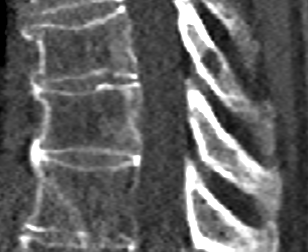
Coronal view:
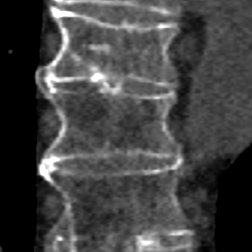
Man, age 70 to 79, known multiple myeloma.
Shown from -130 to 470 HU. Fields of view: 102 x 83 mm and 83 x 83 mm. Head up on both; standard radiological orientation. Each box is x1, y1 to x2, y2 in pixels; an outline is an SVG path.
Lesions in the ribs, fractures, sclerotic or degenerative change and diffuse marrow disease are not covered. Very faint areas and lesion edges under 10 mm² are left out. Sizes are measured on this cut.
Sagittal and coronal CT close-ups of one vertebra, conventional reconstruction; low-dose, no contrast.
Thoracic spine.
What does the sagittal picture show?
Focal osteolytic lesion, 14 by 10 mm, outline M72 36L82 39L83 50L86 54L64 66L57 54L49 48L51 44L45 40L54 37L58 42H62V46L67 51L70 48L69 39Z. 9 by 4 mm focal osteolytic lesion, at x1=87 y1=111 x2=98 y2=138.
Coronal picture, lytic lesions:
Focal osteolytic lesion, 23 by 18 mm, seen as 2 separate areas, of which the first was measured, x1=71 y1=180 x2=129 y2=234 and x1=65 y1=99 x2=108 y2=138. 9 by 7 mm focal osteolytic lesion, at x1=121 y1=115 x2=143 y2=141. 12 by 7 mm focal osteolytic lesion, at x1=139 y1=176 x2=160 y2=211. Partly visible focal osteolytic lesion, at x1=77 y1=241 x2=105 y2=251.
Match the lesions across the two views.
The lesion at x1=87 y1=111 x2=98 y2=138 (sagittal) is the one at x1=121 y1=115 x2=143 y2=141 (coronal): 4 mm front to back, 7 mm side to side, 9 mm tall.